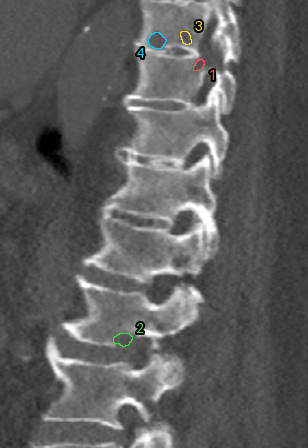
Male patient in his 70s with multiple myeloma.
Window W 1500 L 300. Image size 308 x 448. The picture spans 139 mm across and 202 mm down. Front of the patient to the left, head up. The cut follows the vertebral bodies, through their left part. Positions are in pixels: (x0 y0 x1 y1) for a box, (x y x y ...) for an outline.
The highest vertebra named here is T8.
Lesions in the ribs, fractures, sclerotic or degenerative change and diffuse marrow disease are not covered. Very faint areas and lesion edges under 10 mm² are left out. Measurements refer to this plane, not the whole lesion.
Spine CT, sagittal reformat, conventional image; unenhanced low-dose dual-energy scan.
Vertebrae in view: T8 to L3.
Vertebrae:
T8: (136 0 239 61); T9: (125 39 236 112); T10: (121 91 228 176); T11: (103 153 219 256); T12: (83 211 206 307); L1: (62 277 195 347); L2: (42 339 180 447); L3: (42 427 156 447)
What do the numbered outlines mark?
1. 0.5 x 0.3 cm focal lytic lesion, at (194 60 203 69).
2. 0.8 x 0.5 cm focal lytic lesion, at (114 334 131 345).
3. 0.6 x 0.4 cm focal lytic lesion, at (181 32 190 43).
4. 0.8 x 0.7 cm focal lytic lesion, at (149 33 165 47).